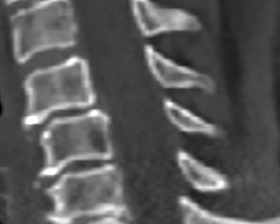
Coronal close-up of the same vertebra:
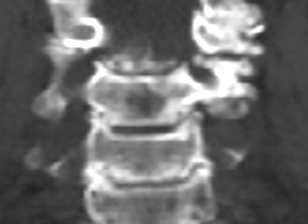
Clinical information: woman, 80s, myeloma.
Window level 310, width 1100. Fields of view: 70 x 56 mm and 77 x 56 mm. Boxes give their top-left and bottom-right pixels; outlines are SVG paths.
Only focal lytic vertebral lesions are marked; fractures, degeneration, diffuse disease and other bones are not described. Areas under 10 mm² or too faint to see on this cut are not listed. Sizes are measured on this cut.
Sagittal and coronal CT close-ups of one vertebra, conventional reconstruction; low-dose, no contrast.
The pictures show the cervical spine.
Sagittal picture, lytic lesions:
- Lytic lesion, 6 x 4 mm, outline M64 74L79 78L75 94H68L63 88Z.
- Lytic lesion, 6 x 4 mm, at x1=89 y1=128 x2=103 y2=152.
- Lytic lesion, 6 x 4 mm, at x1=70 y1=182 x2=84 y2=204.
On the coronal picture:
Lytic lesion, 9 x 6 mm, outline M146 91L161 100L145 115L125 100L134 95H143Z.
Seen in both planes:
Sagittal x1=89 y1=128 x2=103 y2=152 matches coronal x1=125 y1=91 x2=161 y2=115; AP 4 mm, transverse 9 mm, craniocaudal 6 mm.